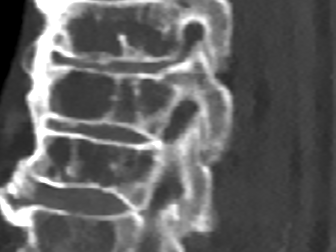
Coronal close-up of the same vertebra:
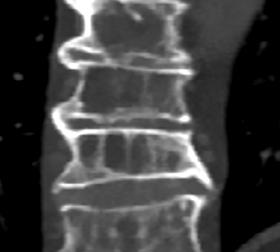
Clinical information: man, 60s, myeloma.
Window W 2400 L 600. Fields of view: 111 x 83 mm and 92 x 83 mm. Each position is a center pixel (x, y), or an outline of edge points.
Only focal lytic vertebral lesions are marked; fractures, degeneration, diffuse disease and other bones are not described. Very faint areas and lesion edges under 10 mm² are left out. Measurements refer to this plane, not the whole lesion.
Sagittal and coronal CT close-ups of one vertebra, monoenergetic 40 keV image; low-dose technique without contrast.
The pictures show the thoracic spine.
The pictures are centered on T9. Neighbors in view: T8, T10 and T11.
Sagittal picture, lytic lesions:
37 x 17 mm focal osteolytic lesion, outline (146, 6) (146, 15) (157, 20) (161, 37) (171, 37) (177, 43) (162, 55) (154, 56) (141, 45) (132, 45) (124, 31) (116, 35) (118, 54) (76, 50) (67, 28) (88, 11) (99, 21) (107, 8) (135, 8) (134, 17) (139, 20).
39 x 15 mm focal osteolytic lesion, outline (71, 72) (109, 77) (118, 87) (127, 81) (135, 101) (145, 79) (164, 85) (169, 94) (155, 112) (145, 112) (140, 104) (135, 104) (131, 121) (119, 117) (114, 108) (94, 118) (67, 116) (52, 91).
35 x 14 mm focal osteolytic lesion, outline (59, 137) (67, 139) (72, 145) (82, 140) (115, 150) (116, 158) (107, 164) (115, 177) (129, 173) (124, 163) (130, 153) (140, 155) (151, 152) (152, 161) (141, 177) (132, 180) (107, 185) (90, 179) (79, 181) (82, 164) (79, 149) (73, 145) (69, 149) (69, 160) (63, 174) (56, 171) (51, 175) (49, 168) (54, 163) (49, 148).
Partly shown focal osteolytic lesion, in 2 parts, center (93, 236) and center (53, 233).
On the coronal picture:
25 x 16 mm focal osteolytic lesion, outline (113, 2) (120, 3) (133, 20) (139, 21) (142, 18) (138, 11) (141, 7) (150, 9) (160, 17) (161, 39) (155, 45) (162, 46) (163, 53) (145, 50) (116, 52) (97, 40) (94, 21) (103, 13) (111, 14) (114, 11).
32 x 15 mm focal osteolytic lesion, outline (93, 67) (133, 71) (143, 78) (145, 87) (152, 74) (169, 75) (172, 77) (172, 98) (157, 104) (151, 93) (143, 91) (137, 105) (117, 106) (106, 112) (86, 112) (82, 109) (85, 104) (80, 97) (85, 82) (80, 76).
17 x 12 mm focal osteolytic lesion, in 3 parts (size of the first), center (127, 154), center (89, 150) and center (171, 160).
Partly shown focal osteolytic lesion, in 5 parts, center (127, 234), outline (174, 206) (178, 206) (181, 211) (190, 207) (190, 211) (182, 217) (182, 221) (187, 228) (193, 251) (182, 251) (182, 241) (179, 239) (182, 230) (172, 224) (174, 217) (171, 210), center (103, 238), center (157, 226) and center (164, 244).
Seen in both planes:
The lesion at center (122, 31) (sagittal) is the one at center (129, 27) (coronal): 36 mm front to back, 23 mm side to side, 17 mm tall.
Sagittal center (110, 96) matches coronal center (126, 89); AP 39 mm, transverse 30 mm, craniocaudal 16 mm.